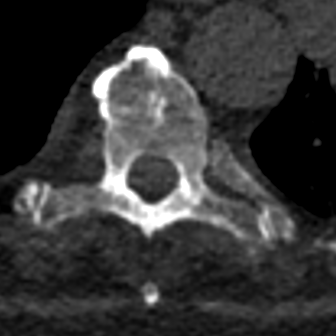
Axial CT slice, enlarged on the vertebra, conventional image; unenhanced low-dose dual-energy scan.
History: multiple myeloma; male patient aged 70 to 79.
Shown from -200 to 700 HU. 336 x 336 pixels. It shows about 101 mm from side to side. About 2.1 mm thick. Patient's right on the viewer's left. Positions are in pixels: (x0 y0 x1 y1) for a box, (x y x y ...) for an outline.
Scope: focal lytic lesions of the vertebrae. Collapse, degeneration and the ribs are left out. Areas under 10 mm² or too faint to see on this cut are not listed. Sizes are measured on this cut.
The slice lies in the thoracic spine.
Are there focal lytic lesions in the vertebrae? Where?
- 9 x 6 mm osteolytic lesion, at (164 104 191 125).